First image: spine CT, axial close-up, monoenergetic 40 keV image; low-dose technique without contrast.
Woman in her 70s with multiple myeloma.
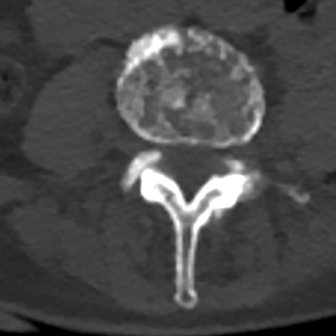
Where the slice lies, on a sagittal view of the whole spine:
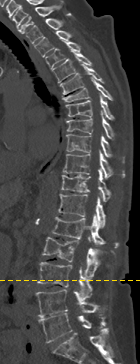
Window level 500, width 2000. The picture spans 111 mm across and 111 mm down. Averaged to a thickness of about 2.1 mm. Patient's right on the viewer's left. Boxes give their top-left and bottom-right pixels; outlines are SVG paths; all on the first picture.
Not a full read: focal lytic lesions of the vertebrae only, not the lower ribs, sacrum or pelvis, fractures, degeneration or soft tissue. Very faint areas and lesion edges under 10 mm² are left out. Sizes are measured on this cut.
The slice cuts parts of L3 and L4.
L3 lies at x1=117 y1=27 x2=306 y2=307.
Spine lesions on this image:
Osteolytic lesion, 23 by 18 mm, seen as 4 separate areas, of which the first was measured, outline M169 48L178 57L184 51H203L206 56L220 60L233 57L234 64L228 73L220 77L203 79L198 74L196 84L199 90L196 96L186 103L185 97L190 87L185 80L196 72L192 68L171 70L165 61Z, outline M167 107L181 111L180 119L190 126L188 136L181 134L168 120L165 112Z, x1=141 y1=95 x2=154 y2=124 and x1=197 y1=125 x2=214 y2=139.
Summary: one osteolytic lesion.